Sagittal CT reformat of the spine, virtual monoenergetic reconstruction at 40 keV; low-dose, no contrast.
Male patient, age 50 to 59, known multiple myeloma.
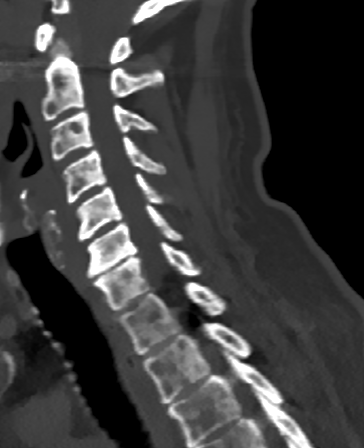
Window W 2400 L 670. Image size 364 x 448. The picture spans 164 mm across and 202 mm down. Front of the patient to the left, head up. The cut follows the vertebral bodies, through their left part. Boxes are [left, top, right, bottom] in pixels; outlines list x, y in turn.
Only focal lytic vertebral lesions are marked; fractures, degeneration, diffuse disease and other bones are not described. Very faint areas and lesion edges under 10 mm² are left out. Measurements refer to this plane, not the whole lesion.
Levels shown: C1 to T4.
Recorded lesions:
- 5 by 3 mm focal osteolytic lesion, at [48, 103, 55, 112].
- 6 by 4 mm focal osteolytic lesion, at [54, 74, 63, 87].
- 6 by 4 mm focal osteolytic lesion, at [70, 122, 81, 132].
- 7 by 4 mm focal osteolytic lesion, at [71, 179, 80, 193].
- 5 by 4 mm focal osteolytic lesion, at [113, 290, 121, 300].
- 7 by 4 mm focal osteolytic lesion, at [148, 311, 159, 322].
- 12 by 7 mm focal osteolytic lesion, in 2 parts (size of the first), [151, 360, 176, 374] and [163, 382, 171, 393].
- 20 by 14 mm focal osteolytic lesion, outline [207, 398, 215, 402, 214, 406, 217, 411, 224, 415, 223, 418, 217, 419, 206, 430, 202, 430, 202, 427, 199, 424, 196, 425, 194, 429, 197, 437, 193, 438, 193, 433, 187, 421, 196, 419, 200, 414, 199, 405, 196, 402].